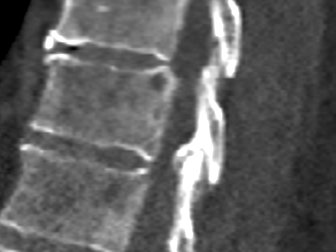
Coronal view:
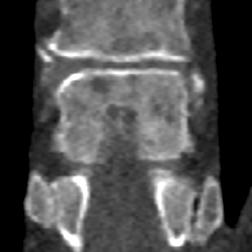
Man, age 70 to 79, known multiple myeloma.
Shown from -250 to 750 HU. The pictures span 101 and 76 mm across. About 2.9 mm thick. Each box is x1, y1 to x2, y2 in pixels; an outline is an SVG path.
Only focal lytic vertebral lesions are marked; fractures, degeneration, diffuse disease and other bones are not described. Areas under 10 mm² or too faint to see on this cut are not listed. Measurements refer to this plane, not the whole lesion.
Two enlarged CT reformats of a vertebra, sagittal then coronal, standard (polyenergetic) image; low-dose, no contrast.
The pictures show the thoracic spine.
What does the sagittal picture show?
5 x 4 mm focal lytic lesion, at x1=151 y1=74 x2=163 y2=89.
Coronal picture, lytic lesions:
- 6 x 4 mm focal lytic lesion, at x1=90 y1=77 x2=108 y2=91.
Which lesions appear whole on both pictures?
Sagittal x1=151 y1=74 x2=163 y2=89 matches coronal x1=90 y1=77 x2=108 y2=91; AP 4 mm, transverse 6 mm, craniocaudal 5 mm.